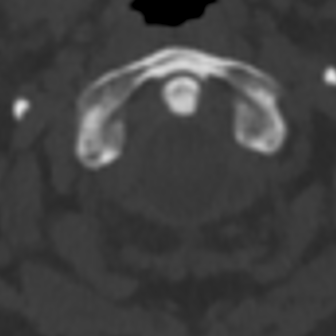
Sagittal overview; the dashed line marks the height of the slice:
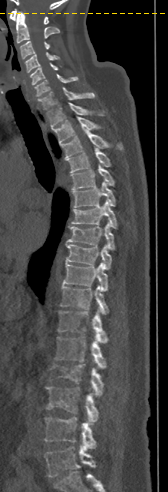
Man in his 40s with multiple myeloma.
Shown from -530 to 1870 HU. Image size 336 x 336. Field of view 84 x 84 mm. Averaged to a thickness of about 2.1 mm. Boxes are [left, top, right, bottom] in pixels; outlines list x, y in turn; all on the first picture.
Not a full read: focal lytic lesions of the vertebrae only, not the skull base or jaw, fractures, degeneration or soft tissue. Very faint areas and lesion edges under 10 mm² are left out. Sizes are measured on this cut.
First image: transverse CT image centered on the spine, conventional image; low-dose technique without contrast.
Levels in the slice: C1 and C2.
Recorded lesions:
No focal lytic lesion is marked on this image.